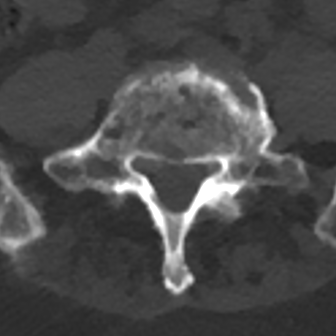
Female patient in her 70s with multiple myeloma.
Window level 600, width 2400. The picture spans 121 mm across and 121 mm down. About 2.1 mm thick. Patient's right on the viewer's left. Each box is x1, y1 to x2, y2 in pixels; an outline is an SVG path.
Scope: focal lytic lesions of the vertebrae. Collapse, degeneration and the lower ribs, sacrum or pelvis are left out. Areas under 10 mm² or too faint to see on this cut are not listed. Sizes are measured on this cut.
Axial CT of the spine, zoomed in, virtual monoenergetic reconstruction at 40 keV; non-contrast, dual-layer spectral CT.
Lumbar spine.
The slice cuts parts of L4 and L5.
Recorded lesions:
- 8 by 5 mm focal osteolytic lesion, at x1=103 y1=123 x2=124 y2=138.
- 7 by 4 mm focal osteolytic lesion, at x1=147 y1=112 x2=164 y2=124.
- 9 by 5 mm focal osteolytic lesion, at x1=160 y1=142 x2=183 y2=157.
- 5 by 2 mm focal osteolytic lesion, at x1=258 y1=168 x2=270 y2=175.